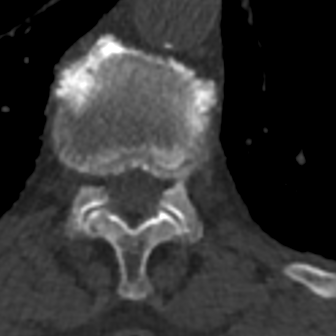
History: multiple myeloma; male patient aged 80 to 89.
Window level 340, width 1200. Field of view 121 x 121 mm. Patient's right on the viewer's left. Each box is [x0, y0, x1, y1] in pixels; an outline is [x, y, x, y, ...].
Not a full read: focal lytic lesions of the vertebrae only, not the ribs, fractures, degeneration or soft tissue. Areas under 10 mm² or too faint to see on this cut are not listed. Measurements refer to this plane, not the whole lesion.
Axial CT of the spine, zoomed in, conventional image; non-contrast, dual-layer spectral CT.
The slice lies in the thoracic spine.
Vertebra: [55, 37, 216, 242].
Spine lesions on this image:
No lytic lesion was outlined on this cut.